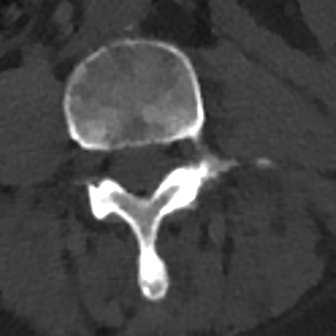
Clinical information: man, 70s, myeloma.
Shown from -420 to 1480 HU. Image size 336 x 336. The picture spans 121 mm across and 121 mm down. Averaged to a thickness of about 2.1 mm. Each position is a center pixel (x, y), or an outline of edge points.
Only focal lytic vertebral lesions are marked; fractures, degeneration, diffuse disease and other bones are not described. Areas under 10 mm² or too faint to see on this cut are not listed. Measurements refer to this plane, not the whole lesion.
Spine CT, axial close-up, monoenergetic 40 keV image; low-dose technique without contrast.
Region: lumbar spine.
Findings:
No focal lytic lesion is marked on this image.